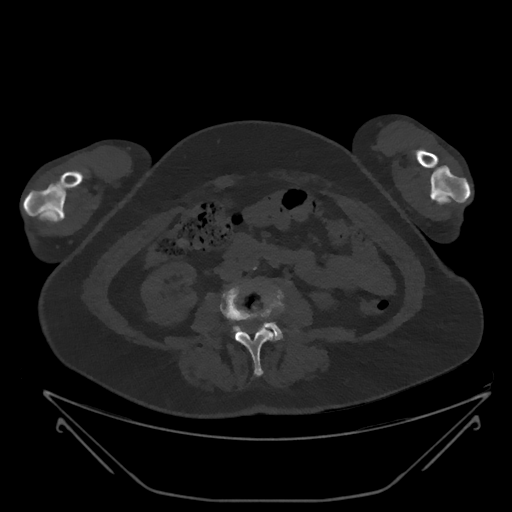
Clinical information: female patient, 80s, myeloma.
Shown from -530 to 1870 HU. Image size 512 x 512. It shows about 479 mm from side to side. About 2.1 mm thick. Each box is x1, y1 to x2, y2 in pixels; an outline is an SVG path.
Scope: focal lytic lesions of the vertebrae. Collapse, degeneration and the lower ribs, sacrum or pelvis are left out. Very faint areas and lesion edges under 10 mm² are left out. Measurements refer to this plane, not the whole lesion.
Transverse CT image of the body, monoenergetic 40 keV image; unenhanced low-dose dual-energy scan.
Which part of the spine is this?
Lumbar spine.
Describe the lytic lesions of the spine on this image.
No lytic lesion is recorded on this cut.